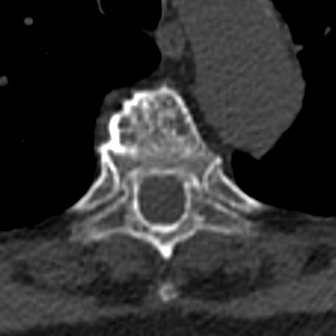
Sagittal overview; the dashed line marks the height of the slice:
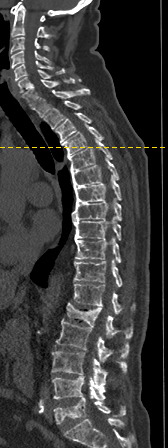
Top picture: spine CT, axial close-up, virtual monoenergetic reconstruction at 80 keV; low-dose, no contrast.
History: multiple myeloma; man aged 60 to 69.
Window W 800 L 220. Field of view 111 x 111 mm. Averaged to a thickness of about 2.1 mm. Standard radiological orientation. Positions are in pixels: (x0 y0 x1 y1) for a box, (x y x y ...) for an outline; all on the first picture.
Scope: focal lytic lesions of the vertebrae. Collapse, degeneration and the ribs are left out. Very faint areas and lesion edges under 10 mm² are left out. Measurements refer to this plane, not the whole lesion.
The slice cuts parts of T4 and T5.
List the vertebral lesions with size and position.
0.6 x 0.3 cm focal osteolytic lesion, at (119 132 136 142). Focal osteolytic lesion, 0.8 x 0.6 cm, seen as 2 separate areas, of which the first was measured, (167 111 186 134) and (162 98 174 107).
Summary: two focal osteolytic lesions. Largest: 0.8 x 0.6 cm.